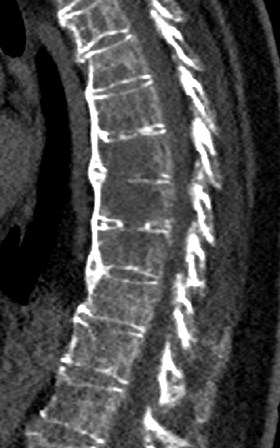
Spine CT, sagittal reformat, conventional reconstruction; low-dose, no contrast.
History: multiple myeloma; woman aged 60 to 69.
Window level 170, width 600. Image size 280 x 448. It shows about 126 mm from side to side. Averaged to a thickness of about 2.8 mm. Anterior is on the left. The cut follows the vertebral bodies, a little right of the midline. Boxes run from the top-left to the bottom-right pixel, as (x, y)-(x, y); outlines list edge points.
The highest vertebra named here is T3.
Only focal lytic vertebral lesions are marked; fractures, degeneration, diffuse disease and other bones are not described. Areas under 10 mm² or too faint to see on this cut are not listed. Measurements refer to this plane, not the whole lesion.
The image shows T3 to L1.
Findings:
Focal osteolytic lesion, 12 mm, in 2 parts (size of the first), (77, 15)-(92, 41) and (93, 8)-(106, 30). Focal osteolytic lesion, 8 mm, at (110, 65)-(125, 79). Focal osteolytic lesion, 27 mm, in 2 parts (size of the first), outline (107, 181) (146, 183) (152, 191) (160, 195) (156, 208) (142, 222) (126, 222) (112, 215) (101, 199) (101, 191) and outline (137, 138) (144, 139) (150, 146) (148, 166) (152, 173) (143, 175) (141, 172) (110, 172) (99, 158) (99, 142) (116, 143). Focal osteolytic lesion, 23 mm, outline (121, 231) (142, 231) (146, 234) (148, 242) (144, 248) (146, 250) (144, 258) (139, 259) (135, 256) (133, 259) (126, 259) (120, 255) (116, 260) (106, 260) (103, 257) (101, 252) (103, 241) (99, 238) (99, 235) (104, 234) (114, 238). 14 mm focal osteolytic lesion, outline (102, 280) (108, 282) (110, 293) (104, 298) (106, 307) (101, 310) (97, 308) (95, 303) (95, 289).
Total: five focal osteolytic lesions. Largest: 27 mm.